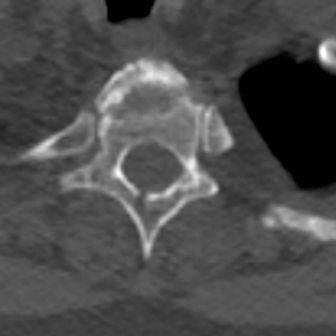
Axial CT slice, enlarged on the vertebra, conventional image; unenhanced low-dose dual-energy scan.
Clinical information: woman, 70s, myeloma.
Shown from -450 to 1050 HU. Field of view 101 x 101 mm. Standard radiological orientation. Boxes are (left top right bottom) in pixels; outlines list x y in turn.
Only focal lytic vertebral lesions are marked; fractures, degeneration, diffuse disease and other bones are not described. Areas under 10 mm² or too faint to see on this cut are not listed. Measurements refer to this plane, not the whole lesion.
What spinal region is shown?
Thoracic spine.
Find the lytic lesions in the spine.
No focal lytic lesion is marked on this image.